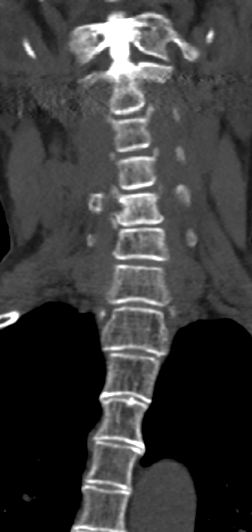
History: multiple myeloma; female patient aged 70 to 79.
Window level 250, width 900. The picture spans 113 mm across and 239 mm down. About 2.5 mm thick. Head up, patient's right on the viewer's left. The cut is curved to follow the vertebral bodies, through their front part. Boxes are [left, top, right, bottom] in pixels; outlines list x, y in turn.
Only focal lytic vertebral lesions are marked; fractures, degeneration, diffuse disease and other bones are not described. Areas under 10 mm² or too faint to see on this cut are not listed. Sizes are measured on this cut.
Spine CT, coronal reformat, conventional reconstruction; unenhanced low-dose dual-energy scan.
The image shows C1 to T5.
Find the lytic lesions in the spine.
| Finding | Size | Location |
|---|---|---|
| focal osteolytic lesion | 7 mm | [122, 237, 133, 251] |
| focal osteolytic lesion | 14 mm | [148, 316, 160, 346] |
| focal osteolytic lesion | 17 mm | [119, 360, 143, 390] |
| focal osteolytic lesion | 9 mm | [120, 407, 132, 424] |
| focal osteolytic lesion | 15 mm | [95, 448, 116, 479] |